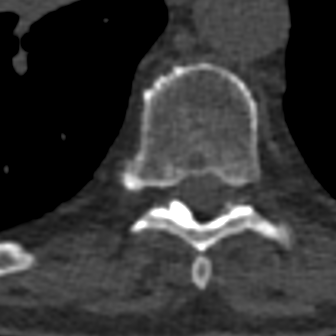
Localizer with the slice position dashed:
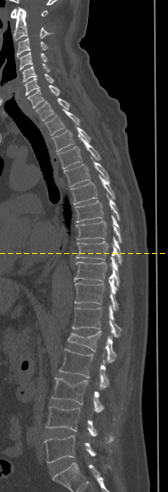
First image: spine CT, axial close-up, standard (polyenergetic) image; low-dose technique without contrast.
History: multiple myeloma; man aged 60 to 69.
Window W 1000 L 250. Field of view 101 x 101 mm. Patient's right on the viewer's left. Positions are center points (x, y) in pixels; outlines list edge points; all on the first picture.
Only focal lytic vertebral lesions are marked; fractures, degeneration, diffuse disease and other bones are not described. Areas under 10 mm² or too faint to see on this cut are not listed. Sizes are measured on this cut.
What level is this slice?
The slice cuts parts of T8 and T9.
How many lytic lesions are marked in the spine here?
One focal lytic lesion.
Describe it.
- 5 x 5 mm focal lytic lesion, at center (196, 161).